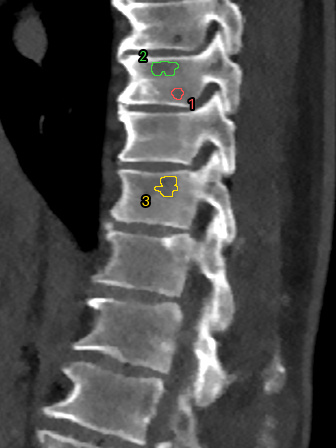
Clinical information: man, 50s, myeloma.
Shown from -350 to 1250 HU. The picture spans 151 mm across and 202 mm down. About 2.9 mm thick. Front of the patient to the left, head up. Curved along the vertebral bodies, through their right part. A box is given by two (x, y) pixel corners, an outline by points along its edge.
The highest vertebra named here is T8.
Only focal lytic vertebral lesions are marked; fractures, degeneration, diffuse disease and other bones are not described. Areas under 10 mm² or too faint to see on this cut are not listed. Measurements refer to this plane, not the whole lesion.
Sagittal CT reformat of the spine, monoenergetic 40 keV image; low-dose, no contrast.
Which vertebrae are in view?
The image shows T8 to L3.
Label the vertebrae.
T8: (113, 0)-(243, 52); T9: (120, 32)-(241, 111); T10: (118, 94)-(234, 174); T11: (111, 153)-(236, 242); T12: (92, 216)-(234, 329); L1: (72, 298)-(284, 408); L2: (44, 362)-(271, 447); L3: (38, 429)-(169, 447)
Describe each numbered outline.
1. 5 x 4 mm lytic lesion, at (172, 89)-(182, 98).
2. 12 x 6 mm lytic lesion, at (152, 62)-(177, 74).
3. 10 x 8 mm lytic lesion, at (155, 177)-(176, 195).